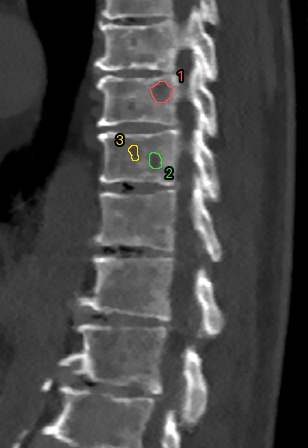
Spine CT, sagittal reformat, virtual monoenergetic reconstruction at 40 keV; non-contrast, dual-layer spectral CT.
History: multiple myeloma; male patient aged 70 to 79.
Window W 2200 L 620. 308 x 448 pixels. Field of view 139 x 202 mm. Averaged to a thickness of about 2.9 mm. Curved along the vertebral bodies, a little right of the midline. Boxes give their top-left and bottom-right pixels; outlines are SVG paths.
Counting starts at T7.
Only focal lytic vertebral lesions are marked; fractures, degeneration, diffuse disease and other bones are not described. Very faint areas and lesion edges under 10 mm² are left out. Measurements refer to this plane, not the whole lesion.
Vertebrae in view: T7 to L2.
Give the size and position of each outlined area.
1. 9 x 8 mm focal osteolytic lesion, at x1=151 y1=82 x2=171 y2=101.
2. 7 x 5 mm focal osteolytic lesion, at x1=150 y1=153 x2=160 y2=167.
3. 6 x 4 mm focal osteolytic lesion, at x1=129 y1=146 x2=137 y2=159.